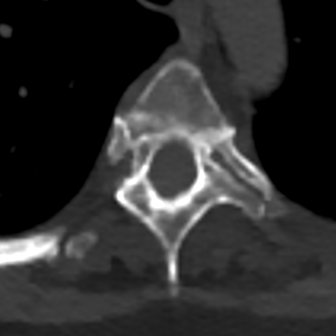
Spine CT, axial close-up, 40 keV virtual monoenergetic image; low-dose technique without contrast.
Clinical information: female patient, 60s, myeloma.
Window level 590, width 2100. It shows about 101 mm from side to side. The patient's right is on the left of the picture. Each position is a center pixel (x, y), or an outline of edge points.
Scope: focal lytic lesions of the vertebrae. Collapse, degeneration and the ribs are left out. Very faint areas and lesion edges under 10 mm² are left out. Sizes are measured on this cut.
Region: thoracic spine.
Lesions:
| Label | Size on this cut | Position |
|---|---|---|
| focal lytic lesion | 1.7 x 0.8 cm | outline (173, 70) (189, 70) (199, 83) (209, 106) (199, 119) (188, 118) (191, 106) (183, 91) (172, 83) |